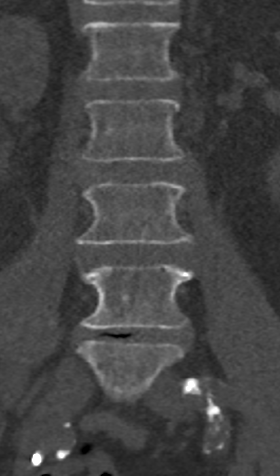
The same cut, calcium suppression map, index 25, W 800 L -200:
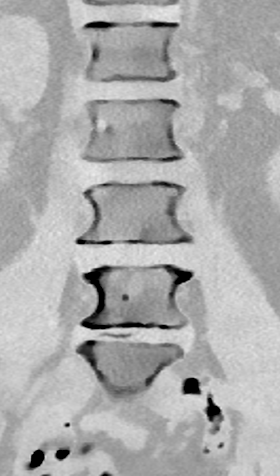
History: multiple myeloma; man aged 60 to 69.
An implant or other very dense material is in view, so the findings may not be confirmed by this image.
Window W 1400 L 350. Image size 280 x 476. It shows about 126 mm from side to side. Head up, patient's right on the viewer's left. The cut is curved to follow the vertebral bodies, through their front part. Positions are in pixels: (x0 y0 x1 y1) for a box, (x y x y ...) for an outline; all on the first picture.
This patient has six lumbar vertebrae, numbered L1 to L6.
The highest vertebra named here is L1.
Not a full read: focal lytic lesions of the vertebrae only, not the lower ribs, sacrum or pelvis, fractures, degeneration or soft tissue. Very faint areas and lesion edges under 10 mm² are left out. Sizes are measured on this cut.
Top picture: coronal reconstruction of a spine CT, standard (polyenergetic) image; low-dose, no contrast.
Levels shown: L1 to L6.
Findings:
- Focal osteolytic lesion, 8 x 4 mm, at (97 117 106 135).